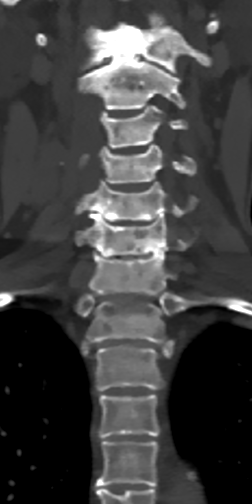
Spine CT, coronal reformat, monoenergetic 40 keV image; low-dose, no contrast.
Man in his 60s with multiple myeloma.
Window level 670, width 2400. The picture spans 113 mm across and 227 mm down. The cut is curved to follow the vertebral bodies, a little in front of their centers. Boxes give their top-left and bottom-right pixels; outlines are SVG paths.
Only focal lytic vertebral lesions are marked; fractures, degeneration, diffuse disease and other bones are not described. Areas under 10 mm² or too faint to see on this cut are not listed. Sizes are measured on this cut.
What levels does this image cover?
The image shows C1 to T5.
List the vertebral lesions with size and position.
5 x 2 mm focal lytic lesion, at x1=134 y1=232 x2=145 y2=237.
4 x 3 mm focal lytic lesion, at x1=105 y1=306 x2=113 y2=312.